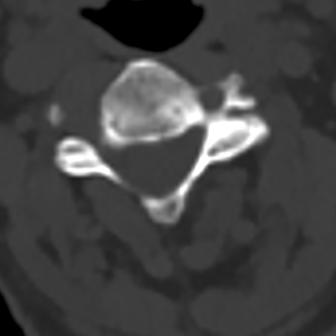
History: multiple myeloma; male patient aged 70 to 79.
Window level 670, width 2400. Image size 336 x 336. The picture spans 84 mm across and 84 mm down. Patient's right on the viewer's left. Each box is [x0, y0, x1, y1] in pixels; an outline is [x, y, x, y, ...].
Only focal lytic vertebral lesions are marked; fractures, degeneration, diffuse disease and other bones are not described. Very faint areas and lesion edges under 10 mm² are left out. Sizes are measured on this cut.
Transverse CT image centered on the spine, 40 keV virtual monoenergetic image; low-dose, no contrast.
Cervical spine.
The vertebra's cross-section is at [49, 59, 265, 222].
Findings:
No focal lytic lesion is marked on this image.